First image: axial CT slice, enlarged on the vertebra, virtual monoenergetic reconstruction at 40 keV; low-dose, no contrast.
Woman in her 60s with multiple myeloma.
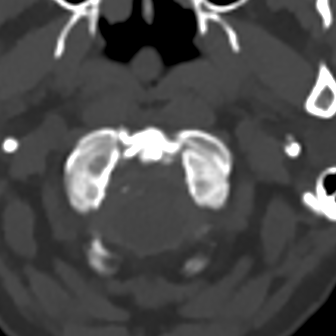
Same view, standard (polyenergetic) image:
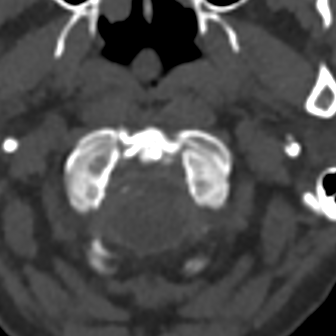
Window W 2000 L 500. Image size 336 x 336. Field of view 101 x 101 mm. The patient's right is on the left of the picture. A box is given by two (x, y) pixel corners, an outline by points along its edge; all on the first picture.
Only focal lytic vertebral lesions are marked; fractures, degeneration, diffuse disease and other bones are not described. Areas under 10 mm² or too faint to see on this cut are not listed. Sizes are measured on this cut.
The slice cuts parts of C1 and C2.
Vertebra: (67, 127)-(231, 211).
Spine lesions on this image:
No focal lytic lesion is marked on this image.